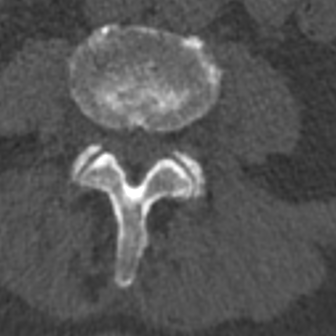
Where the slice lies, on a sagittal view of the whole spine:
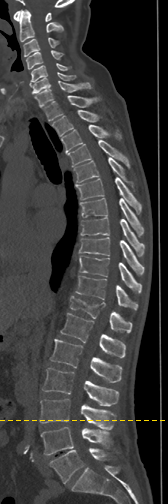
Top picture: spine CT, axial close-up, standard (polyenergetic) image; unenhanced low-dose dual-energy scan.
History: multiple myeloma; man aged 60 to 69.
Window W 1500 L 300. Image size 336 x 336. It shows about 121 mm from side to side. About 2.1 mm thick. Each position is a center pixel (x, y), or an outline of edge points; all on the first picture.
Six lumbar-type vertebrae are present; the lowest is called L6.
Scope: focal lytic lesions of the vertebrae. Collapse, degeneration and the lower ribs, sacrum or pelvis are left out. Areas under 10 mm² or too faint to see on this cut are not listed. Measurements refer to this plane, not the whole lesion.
The slice cuts parts of L4 and L5.
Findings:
No lytic lesion was outlined on this cut.